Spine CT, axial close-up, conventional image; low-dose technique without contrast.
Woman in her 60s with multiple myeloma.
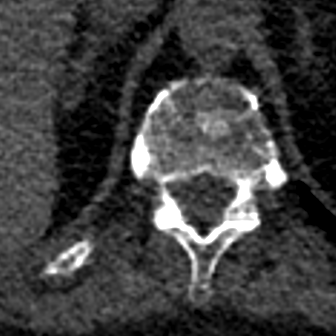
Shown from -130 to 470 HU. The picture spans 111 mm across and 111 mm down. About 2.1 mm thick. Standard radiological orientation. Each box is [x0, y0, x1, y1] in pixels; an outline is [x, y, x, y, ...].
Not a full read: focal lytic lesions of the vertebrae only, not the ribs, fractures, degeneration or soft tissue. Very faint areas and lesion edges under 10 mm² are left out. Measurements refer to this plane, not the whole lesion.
Thoracic spine.
Levels in the slice: T11 and T12.
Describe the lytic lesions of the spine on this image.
No focal lytic lesion is marked on this image.